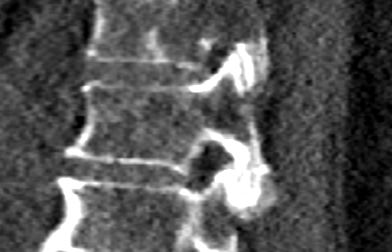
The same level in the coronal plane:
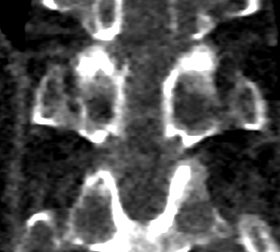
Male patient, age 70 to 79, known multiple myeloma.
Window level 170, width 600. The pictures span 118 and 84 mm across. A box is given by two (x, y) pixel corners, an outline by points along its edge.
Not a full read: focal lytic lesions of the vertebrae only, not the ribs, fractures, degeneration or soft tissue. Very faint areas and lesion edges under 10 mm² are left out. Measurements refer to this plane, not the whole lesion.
Two enlarged CT reformats of a vertebra, sagittal then coronal, conventional reconstruction; low-dose technique without contrast.
Thoracic spine.
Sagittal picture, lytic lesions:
Focal lytic lesion, partly visible, outline (108, 0) (133, 0) (138, 7) (152, 0) (165, 0) (171, 6) (182, 0) (243, 0) (243, 24) (249, 36) (206, 33) (197, 43) (199, 61) (173, 61) (159, 31) (152, 28) (139, 33) (134, 53) (125, 53) (120, 47) (125, 30) (114, 28).
Focal lytic lesion, 10 by 8 mm, at (207, 97)-(239, 127).
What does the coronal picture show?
Focal lytic lesion, partly visible, at (177, 0)-(199, 33).
Focal lytic lesion, 11 by 9 mm, at (174, 92)-(208, 126).
Focal lytic lesion, 5 by 4 mm, at (85, 212)-(101, 225).
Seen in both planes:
The lesion at (207, 97)-(239, 127) (sagittal) is the one at (174, 92)-(208, 126) (coronal): 10 mm front to back, 10 mm side to side, 10 mm tall.